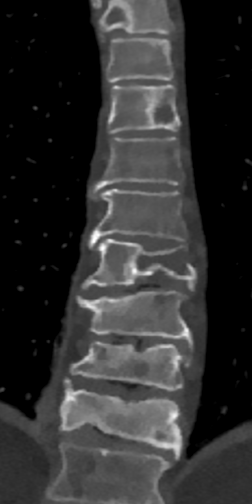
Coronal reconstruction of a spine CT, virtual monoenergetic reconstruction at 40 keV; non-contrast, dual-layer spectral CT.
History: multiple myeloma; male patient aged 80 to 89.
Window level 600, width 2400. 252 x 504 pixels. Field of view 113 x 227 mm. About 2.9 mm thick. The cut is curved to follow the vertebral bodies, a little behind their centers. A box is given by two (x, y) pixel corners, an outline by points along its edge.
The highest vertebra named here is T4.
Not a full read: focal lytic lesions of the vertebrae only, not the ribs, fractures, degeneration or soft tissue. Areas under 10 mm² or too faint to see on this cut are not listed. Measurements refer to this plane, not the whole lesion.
The image shows T4 to L1.
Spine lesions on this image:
Focal osteolytic lesion, 9 x 7 mm, at (106, 8)-(124, 24). Focal osteolytic lesion, 9 x 8 mm, at (154, 104)-(172, 121). 16 x 7 mm focal osteolytic lesion, at (166, 147)-(181, 178). Focal osteolytic lesion, 22 x 11 mm, at (137, 250)-(185, 274). Focal osteolytic lesion, 7 x 4 mm, at (154, 295)-(168, 303). 7 x 5 mm focal osteolytic lesion, at (97, 347)-(108, 359). 4 x 3 mm focal osteolytic lesion, at (139, 364)-(146, 372). Focal osteolytic lesion, 20 x 10 mm, outline (83, 456) (92, 457) (94, 460) (94, 471) (81, 477) (79, 484) (81, 486) (82, 494) (81, 496) (76, 497) (73, 494) (74, 488) (69, 481) (68, 475) (74, 471) (72, 465).
In all, eight focal osteolytic lesions on this image. Largest: 22 x 11 mm.